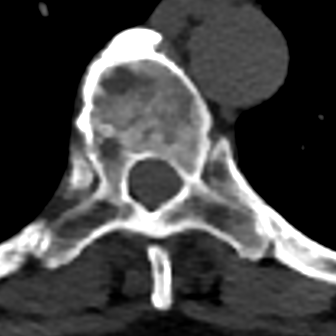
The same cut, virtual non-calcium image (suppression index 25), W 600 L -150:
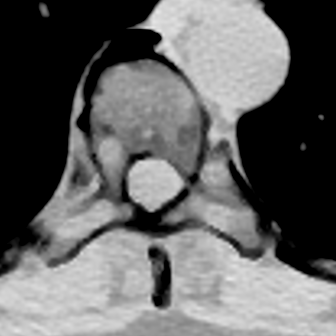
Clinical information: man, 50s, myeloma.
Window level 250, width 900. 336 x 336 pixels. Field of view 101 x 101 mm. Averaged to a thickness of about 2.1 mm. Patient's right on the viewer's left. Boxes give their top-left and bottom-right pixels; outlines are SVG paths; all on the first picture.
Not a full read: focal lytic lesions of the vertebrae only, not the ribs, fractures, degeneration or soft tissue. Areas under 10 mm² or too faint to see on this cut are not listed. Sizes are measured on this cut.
First image: axial CT of the spine, zoomed in, 40 keV virtual monoenergetic image; low-dose, no contrast.
The slice lies in the thoracic spine.
The slice cuts parts of T6 and T7.
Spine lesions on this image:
11 x 7 mm focal osteolytic lesion, at x1=99 y1=137 x2=121 y2=174. 16 x 8 mm focal osteolytic lesion, at x1=100 y1=66 x2=154 y2=94.
In all, two focal osteolytic lesions on this image. The largest measures 16 x 8 mm.